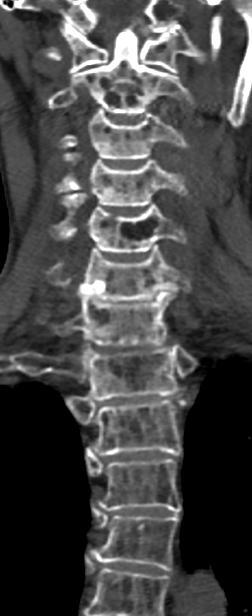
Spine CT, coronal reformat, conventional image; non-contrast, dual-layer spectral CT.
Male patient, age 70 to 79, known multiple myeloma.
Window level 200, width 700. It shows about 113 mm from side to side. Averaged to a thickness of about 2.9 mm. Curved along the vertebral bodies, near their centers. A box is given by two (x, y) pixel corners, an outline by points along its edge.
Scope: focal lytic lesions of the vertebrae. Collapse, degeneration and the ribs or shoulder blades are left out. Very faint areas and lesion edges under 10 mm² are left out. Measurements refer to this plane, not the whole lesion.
Vertebrae in view: C1 to T5.
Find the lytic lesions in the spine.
Osteolytic lesion, 14 by 11 mm, seen as 2 separate areas, of which the first was measured, outline (132, 76) (136, 76) (141, 80) (139, 88) (143, 93) (137, 93) (135, 95) (137, 101) (136, 105) (128, 105) (125, 101) (127, 91) (119, 89) (119, 85) (135, 84) (136, 81) and (101, 77)-(120, 107). 7 by 3 mm osteolytic lesion, at (143, 120)-(154, 132). Osteolytic lesion, 5 by 4 mm, at (103, 174)-(111, 183). Osteolytic lesion, 11 by 5 mm, at (136, 171)-(154, 188). 4 by 3 mm osteolytic lesion, at (101, 220)-(109, 227). Osteolytic lesion, 18 by 10 mm, at (121, 217)-(158, 240). Osteolytic lesion, 8 by 4 mm, at (143, 269)-(154, 283). Osteolytic lesion, 13 by 7 mm, at (88, 302)-(109, 323). 14 by 10 mm osteolytic lesion, outline (134, 358) (139, 358) (141, 362) (132, 381) (128, 381) (124, 376) (118, 376) (114, 373) (110, 364) (111, 362) (126, 367) (130, 363) (130, 360). Osteolytic lesion, 5 by 3 mm, at (101, 413)-(108, 424). Osteolytic lesion, 11 by 7 mm, at (121, 416)-(140, 437). Osteolytic lesion, 5 by 3 mm, at (139, 408)-(148, 414). 20 by 9 mm osteolytic lesion, at (156, 465)-(176, 507). 17 by 9 mm osteolytic lesion, seen as 2 separate areas, of which the first was measured, outline (134, 524) (137, 524) (136, 528) (139, 530) (136, 540) (137, 548) (134, 552) (131, 552) (128, 548) (123, 554) (117, 555) (113, 550) (117, 541) (122, 541) (126, 549) (130, 546) (132, 540) (130, 532) (134, 527) and (155, 523)-(168, 537). 15 by 8 mm osteolytic lesion, seen as 2 separate areas, of which the first was measured, (143, 579)-(160, 610) and (122, 578)-(131, 594). 4 by 3 mm osteolytic lesion, at (123, 600)-(130, 609).
Summary: 16 osteolytic lesions. The largest measures 20 by 9 mm.